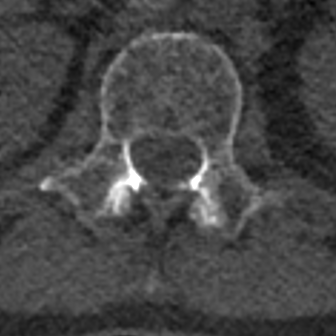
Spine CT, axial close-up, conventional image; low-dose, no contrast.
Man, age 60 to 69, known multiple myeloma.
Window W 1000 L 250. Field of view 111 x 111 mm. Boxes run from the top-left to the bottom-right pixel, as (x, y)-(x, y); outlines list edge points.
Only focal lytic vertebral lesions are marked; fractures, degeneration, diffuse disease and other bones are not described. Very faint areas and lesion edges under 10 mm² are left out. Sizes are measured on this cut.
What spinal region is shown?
The slice lies in the thoracic and lumbar spine.
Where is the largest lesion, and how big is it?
Osteolytic lesion, 14 mm, outline (120, 96) (129, 102) (136, 102) (137, 106) (129, 111) (126, 131) (120, 132) (116, 137) (107, 123) (113, 119) (113, 108).
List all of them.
Osteolytic lesion, 14 mm, outline (120, 96) (129, 102) (136, 102) (137, 106) (129, 111) (126, 131) (120, 132) (116, 137) (107, 123) (113, 119) (113, 108).
Osteolytic lesion, 7 mm, at (164, 110)-(177, 129).
Osteolytic lesion, 4 mm, at (207, 60)-(217, 71).